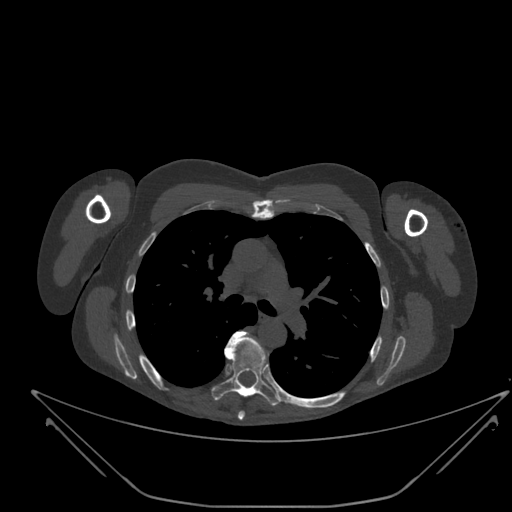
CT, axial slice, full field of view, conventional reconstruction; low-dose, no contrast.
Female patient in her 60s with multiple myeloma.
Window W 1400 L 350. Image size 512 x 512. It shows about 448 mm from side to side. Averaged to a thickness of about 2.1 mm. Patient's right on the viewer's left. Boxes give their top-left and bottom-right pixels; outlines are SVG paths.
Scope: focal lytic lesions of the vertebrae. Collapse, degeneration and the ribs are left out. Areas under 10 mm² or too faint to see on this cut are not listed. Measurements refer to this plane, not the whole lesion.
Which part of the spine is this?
Region: thoracic spine.
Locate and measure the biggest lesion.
No focal lytic lesion is marked on this image.